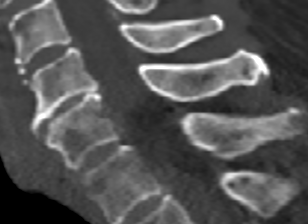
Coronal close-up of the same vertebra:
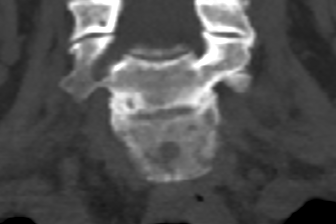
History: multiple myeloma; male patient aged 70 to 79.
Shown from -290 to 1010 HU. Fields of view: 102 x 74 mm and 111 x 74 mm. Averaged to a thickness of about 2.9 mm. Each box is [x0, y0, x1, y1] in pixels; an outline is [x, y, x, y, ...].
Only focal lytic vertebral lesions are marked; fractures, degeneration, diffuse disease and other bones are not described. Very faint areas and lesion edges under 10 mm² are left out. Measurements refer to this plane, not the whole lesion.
Sagittal and coronal CT close-ups of one vertebra, conventional image; low-dose technique without contrast.
Cervical and thoracic spine.
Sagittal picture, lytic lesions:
- 0.8 x 0.4 cm focal osteolytic lesion, at [15, 13, 33, 30].
- 0.8 x 0.6 cm focal osteolytic lesion, at [65, 129, 82, 150].
- 0.8 x 0.5 cm focal osteolytic lesion, at [83, 178, 106, 194].
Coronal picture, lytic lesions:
0.8 x 0.6 cm focal osteolytic lesion, outline [168, 142, 172, 142, 179, 151, 166, 164, 162, 164, 160, 152, 162, 146].
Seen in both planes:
The lesion at [65, 129, 82, 150] (sagittal) is the one at [160, 142, 179, 164] (coronal): 6 mm front to back, 6 mm side to side, 7 mm tall.